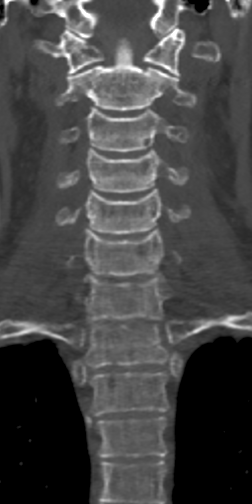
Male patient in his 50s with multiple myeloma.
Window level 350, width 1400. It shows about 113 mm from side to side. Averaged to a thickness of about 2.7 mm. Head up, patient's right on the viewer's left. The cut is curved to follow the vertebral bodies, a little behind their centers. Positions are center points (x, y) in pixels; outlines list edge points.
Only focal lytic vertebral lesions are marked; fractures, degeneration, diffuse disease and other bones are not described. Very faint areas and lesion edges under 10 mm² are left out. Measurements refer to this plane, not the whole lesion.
Spine CT, coronal reformat, standard (polyenergetic) image; low-dose technique without contrast.
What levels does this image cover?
Levels shown: C1 to T4.
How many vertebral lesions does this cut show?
Five focal osteolytic lesions.
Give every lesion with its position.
5 mm focal osteolytic lesion, at center (97, 122).
6 mm focal osteolytic lesion, at center (90, 246).
6 mm focal osteolytic lesion, at center (140, 251).
5 mm focal osteolytic lesion, at center (111, 382).
6 mm focal osteolytic lesion, at center (155, 482).